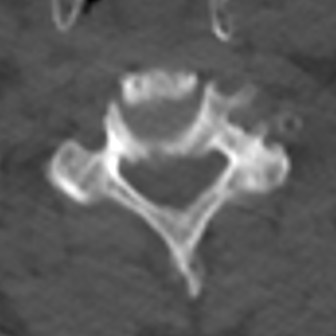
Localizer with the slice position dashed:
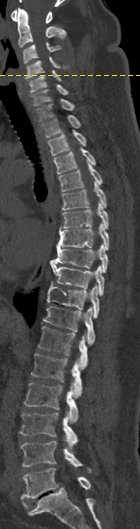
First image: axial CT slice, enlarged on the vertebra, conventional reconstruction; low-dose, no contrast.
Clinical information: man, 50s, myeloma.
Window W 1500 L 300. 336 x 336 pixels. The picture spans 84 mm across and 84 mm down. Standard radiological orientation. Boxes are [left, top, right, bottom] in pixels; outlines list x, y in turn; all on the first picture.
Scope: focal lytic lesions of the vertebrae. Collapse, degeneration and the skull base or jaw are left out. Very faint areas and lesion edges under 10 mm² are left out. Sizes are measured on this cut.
Levels in the slice: C4 and C5.
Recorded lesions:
No focal lytic lesion is marked on this image.